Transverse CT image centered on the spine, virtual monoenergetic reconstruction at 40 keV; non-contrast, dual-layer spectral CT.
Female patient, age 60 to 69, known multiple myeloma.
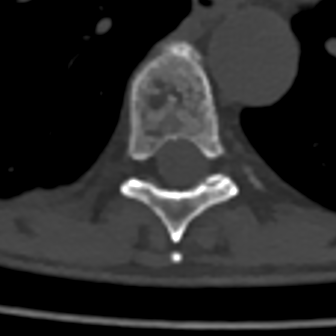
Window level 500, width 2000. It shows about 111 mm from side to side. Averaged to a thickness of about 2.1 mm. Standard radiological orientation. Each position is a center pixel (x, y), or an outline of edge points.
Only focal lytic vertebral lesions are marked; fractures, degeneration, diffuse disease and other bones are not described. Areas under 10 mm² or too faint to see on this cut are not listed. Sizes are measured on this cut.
The slice lies in the thoracic spine.
Level: T6.
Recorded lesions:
[{"label": "osteolytic lesion", "size": "1.3 x 0.9 cm", "location": "outline (154, 80) (172, 83) (181, 92) (181, 105) (178, 105) (176, 98) (169, 94) (160, 108) (151, 108) (144, 96) (157, 95) (162, 92) (154, 85)"},
{"label": "osteolytic lesion", "size": "1.3 x 0.6 cm", "location": "outline (170, 112) (183, 126) (174, 132) (166, 132) (162, 135) (144, 133) (146, 130) (154, 130)"}]